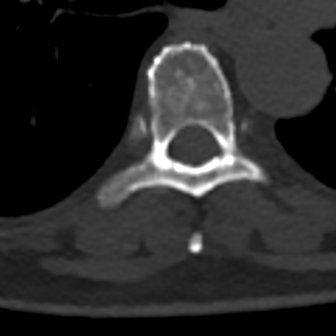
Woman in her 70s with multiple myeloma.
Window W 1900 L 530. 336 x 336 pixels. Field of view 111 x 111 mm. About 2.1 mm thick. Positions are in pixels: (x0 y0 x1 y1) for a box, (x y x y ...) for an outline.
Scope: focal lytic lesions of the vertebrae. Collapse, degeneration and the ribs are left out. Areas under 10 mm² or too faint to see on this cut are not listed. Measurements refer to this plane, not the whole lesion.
Axial CT of the spine, zoomed in, monoenergetic 40 keV image; unenhanced low-dose dual-energy scan.
The slice lies in the thoracic spine.
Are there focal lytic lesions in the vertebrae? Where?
- 1.8 x 0.9 cm focal lytic lesion, outline (188 51 203 57 207 64 206 68 197 74 186 74 184 69 178 66 173 74 173 83 168 84 163 92 157 87 157 79 154 75 157 68 175 56 178 56 180 60 183 53).